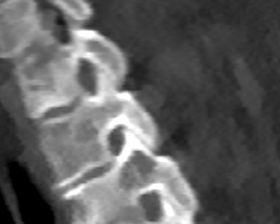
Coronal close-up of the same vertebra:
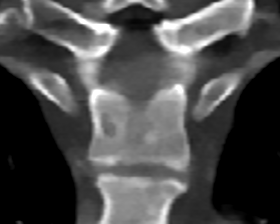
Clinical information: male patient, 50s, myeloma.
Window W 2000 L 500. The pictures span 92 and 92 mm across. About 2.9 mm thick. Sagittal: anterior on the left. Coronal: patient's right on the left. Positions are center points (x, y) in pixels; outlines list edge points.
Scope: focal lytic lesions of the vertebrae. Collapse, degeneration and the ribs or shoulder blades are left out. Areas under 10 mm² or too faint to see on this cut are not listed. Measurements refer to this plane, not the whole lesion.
Sagittal and coronal CT close-ups of one vertebra, 40 keV virtual monoenergetic image; unenhanced low-dose dual-energy scan.
Region: cervical and thoracic spine.
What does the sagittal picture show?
Focal lytic lesion, 11 mm, outline (37, 46) (51, 57) (45, 65) (45, 73) (23, 73) (23, 70) (36, 63) (39, 54) (35, 50). 8 mm focal lytic lesion, at center (87, 131).
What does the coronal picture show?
8 mm focal lytic lesion, at center (108, 124).
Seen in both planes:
The lesion at center (87, 131) (sagittal) is the one at center (108, 124) (coronal): 6 mm front to back, 5 mm side to side, 8 mm tall.